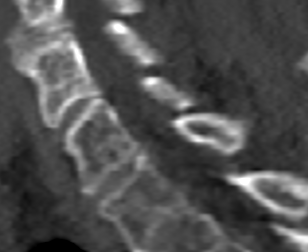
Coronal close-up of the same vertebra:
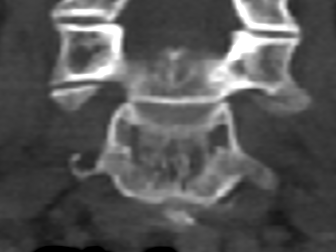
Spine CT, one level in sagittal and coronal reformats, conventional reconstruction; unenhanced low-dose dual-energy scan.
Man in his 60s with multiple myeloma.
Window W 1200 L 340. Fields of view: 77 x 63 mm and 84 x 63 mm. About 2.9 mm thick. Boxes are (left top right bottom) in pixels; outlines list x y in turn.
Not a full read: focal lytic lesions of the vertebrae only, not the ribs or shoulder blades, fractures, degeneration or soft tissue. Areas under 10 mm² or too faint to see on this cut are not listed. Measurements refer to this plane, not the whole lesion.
Region: cervical and thoracic spine.
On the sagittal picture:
- Focal osteolytic lesion, 11 mm, outline (86 126 93 140 93 156 100 165 94 170 90 168 90 161 79 142).
- Focal osteolytic lesion, 10 mm, seen as 2 separate areas, of which the first was measured, outline (141 176 154 178 156 188 170 193 170 198 162 203 150 203 142 191 133 187) and (121 214 140 232).
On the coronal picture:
- Focal osteolytic lesion, 8 mm, outline (129 132 136 132 139 143 145 147 139 161 133 159 135 151 127 143).
- Focal osteolytic lesion, 5 mm, at (158 165 177 180).
- Focal osteolytic lesion, 8 mm, outline (196 146 204 153 204 167 199 174 191 176 189 157).
- Focal osteolytic lesion, 7 mm, outline (218 125 227 128 228 141 226 145 210 149 209 134).
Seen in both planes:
Sagittal (79 126 100 170) matches coronal (127 132 145 161); AP 5 mm, transverse 5 mm, craniocaudal 11 mm.